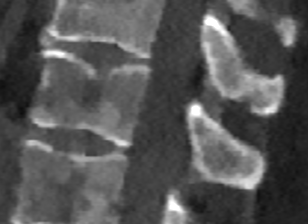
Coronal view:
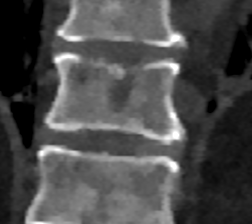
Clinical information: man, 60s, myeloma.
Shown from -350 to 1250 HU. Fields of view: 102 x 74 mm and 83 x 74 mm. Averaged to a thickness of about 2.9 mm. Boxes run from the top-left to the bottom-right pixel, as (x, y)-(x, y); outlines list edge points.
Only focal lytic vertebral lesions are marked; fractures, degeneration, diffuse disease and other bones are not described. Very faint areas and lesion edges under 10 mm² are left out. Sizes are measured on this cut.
Two enlarged CT reformats of a vertebra, sagittal then coronal, 40 keV virtual monoenergetic image; low-dose technique without contrast.
The pictures show the thoracic spine.
Centered on T11. Neighbors in view: T9, T10 and T12.
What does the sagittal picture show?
Focal lytic lesion, 11 by 8 mm, at (77, 79)-(103, 112). 12 by 9 mm focal lytic lesion, in 2 parts (size of the first), outline (72, 171) (84, 176) (84, 180) (74, 181) (71, 184) (75, 188) (73, 193) (83, 199) (58, 199) (56, 195) (58, 190) (53, 186) (66, 182) and (59, 206)-(75, 223).
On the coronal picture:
Focal lytic lesion, 14 by 7 mm, at (110, 74)-(134, 111).
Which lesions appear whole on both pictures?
The lesion at (77, 79)-(103, 112) (sagittal) is the one at (110, 74)-(134, 111) (coronal): 9 mm front to back, 8 mm side to side, 12 mm tall.